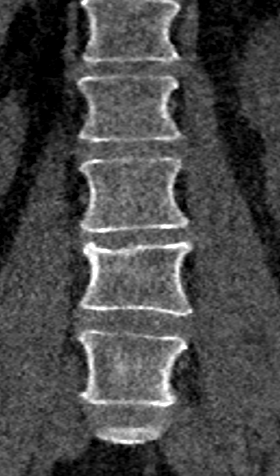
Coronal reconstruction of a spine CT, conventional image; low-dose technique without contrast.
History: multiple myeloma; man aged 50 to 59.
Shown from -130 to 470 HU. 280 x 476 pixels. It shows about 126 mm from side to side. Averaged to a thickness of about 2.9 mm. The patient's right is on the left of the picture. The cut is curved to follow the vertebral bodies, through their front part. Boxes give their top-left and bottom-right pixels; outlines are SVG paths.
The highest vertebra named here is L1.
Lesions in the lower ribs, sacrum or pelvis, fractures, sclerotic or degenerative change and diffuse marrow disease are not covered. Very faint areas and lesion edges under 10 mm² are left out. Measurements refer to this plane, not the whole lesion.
Vertebrae in view: L1 to L5.
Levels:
L1: x1=81 y1=0 x2=180 y2=61; L2: x1=78 y1=76 x2=180 y2=141; L3: x1=81 y1=158 x2=187 y2=231; L4: x1=81 y1=242 x2=191 y2=315; L5: x1=79 y1=331 x2=187 y2=405
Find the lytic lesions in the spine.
21 x 8 mm focal osteolytic lesion, at x1=94 y1=354 x2=113 y2=399.
Total: one focal osteolytic lesion.